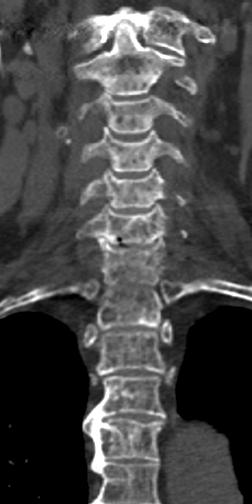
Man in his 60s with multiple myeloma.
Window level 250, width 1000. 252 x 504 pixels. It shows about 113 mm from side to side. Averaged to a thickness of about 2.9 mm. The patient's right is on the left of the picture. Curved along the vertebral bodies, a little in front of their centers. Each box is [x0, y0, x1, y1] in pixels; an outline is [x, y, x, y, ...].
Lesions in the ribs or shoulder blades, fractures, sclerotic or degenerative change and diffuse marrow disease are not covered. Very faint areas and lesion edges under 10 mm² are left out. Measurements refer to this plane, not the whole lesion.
Coronal CT reformat of the spine, conventional reconstruction; non-contrast, dual-layer spectral CT.
Levels shown: C1 to T5.
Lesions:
Focal osteolytic lesion, 13 by 8 mm, at [115, 55, 142, 72]; about 60 HU inside. 6 by 4 mm focal osteolytic lesion, at [111, 219, 119, 230]. Focal osteolytic lesion, 9 by 6 mm, at [130, 221, 149, 235]. 8 by 7 mm focal osteolytic lesion, at [100, 308, 116, 322]. Focal osteolytic lesion, 8 by 5 mm, at [135, 292, 149, 307]. 4 by 3 mm focal osteolytic lesion, at [146, 339, 154, 345]. Focal osteolytic lesion, 10 by 6 mm, at [137, 429, 151, 450]; about 60 HU inside. Focal osteolytic lesion, 10 by 7 mm, seen as 2 separate areas, of which the first was measured, [104, 484, 125, 500] and [134, 480, 142, 488]; about 40 HU inside.
Summary: eight focal osteolytic lesions. The largest measures 13 by 8 mm.